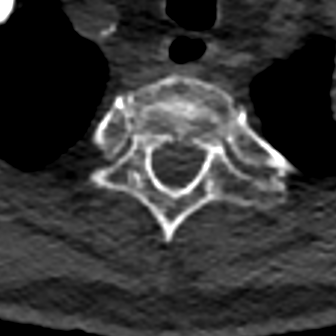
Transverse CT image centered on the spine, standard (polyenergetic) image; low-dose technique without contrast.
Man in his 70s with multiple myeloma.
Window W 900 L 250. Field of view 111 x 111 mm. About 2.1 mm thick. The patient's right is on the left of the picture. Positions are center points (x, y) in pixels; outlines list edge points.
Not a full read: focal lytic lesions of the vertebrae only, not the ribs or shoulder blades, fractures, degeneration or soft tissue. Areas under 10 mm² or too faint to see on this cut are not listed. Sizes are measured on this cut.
Region: thoracic spine.
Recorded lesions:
[{"label": "lytic lesion", "size": "9 x 5 mm", "location": "center (216, 107)"}]